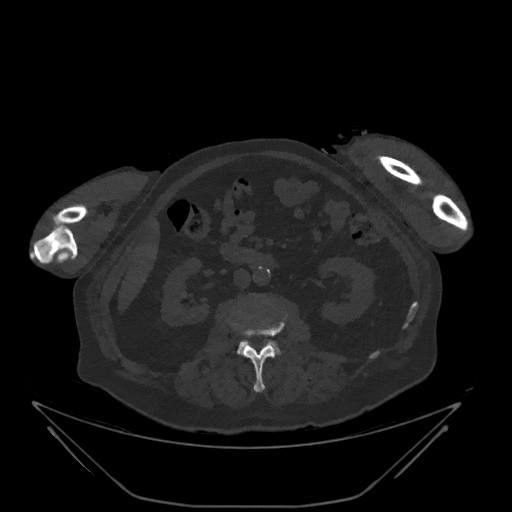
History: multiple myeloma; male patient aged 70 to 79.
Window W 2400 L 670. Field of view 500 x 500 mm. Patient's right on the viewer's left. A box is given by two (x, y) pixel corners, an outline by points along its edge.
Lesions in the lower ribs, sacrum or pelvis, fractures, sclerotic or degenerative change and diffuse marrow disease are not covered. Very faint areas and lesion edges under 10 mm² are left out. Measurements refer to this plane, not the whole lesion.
Axial CT slice of the trunk, 40 keV virtual monoenergetic image; non-contrast, dual-layer spectral CT.
Lumbar spine.
The vertebra's cross-section is at (242, 324)-(283, 391).
Recorded lesions:
No lytic lesion was outlined on this cut.